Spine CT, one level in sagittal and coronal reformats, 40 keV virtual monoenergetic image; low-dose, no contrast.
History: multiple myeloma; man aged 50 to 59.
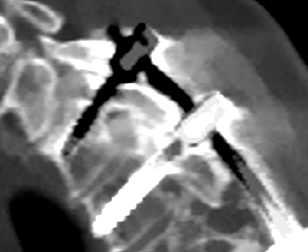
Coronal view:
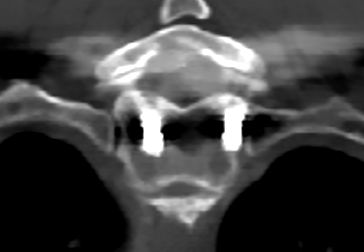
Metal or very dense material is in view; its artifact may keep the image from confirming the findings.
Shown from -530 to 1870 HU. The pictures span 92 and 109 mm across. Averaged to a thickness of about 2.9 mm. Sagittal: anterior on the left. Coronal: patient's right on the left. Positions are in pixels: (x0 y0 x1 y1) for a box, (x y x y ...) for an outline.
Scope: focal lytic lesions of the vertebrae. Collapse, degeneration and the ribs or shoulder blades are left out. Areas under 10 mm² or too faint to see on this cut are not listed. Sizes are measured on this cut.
Region: cervical and thoracic spine.
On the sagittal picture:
Lytic lesion, 6 by 4 mm, at (18 75 37 90). 7 by 5 mm lytic lesion, at (70 155 86 179).
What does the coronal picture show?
Lytic lesion, 11 by 8 mm, at (134 151 162 182). Lytic lesion, 8 by 6 mm, at (209 151 227 176).
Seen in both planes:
Sagittal (70 155 86 179) matches coronal (209 151 227 176).